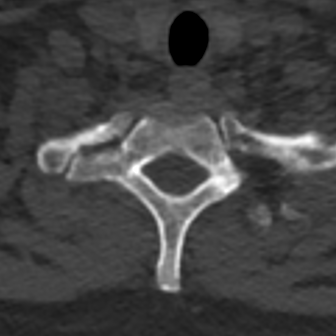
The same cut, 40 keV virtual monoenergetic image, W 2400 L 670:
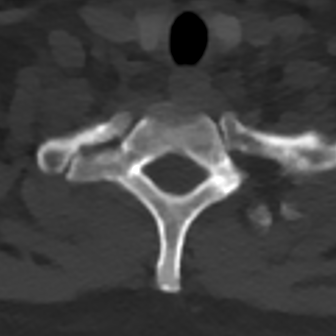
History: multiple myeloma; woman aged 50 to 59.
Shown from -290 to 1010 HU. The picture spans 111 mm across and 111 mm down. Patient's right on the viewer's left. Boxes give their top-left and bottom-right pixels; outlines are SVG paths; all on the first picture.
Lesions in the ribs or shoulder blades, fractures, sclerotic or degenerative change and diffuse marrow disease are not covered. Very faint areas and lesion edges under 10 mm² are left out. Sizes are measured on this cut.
Top picture: spine CT, axial close-up, conventional reconstruction; low-dose, no contrast.
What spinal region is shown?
Thoracic spine.
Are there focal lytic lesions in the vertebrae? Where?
No lytic lesion was outlined on this cut.